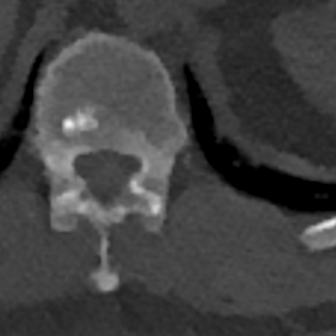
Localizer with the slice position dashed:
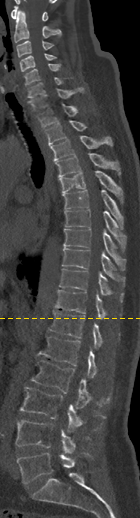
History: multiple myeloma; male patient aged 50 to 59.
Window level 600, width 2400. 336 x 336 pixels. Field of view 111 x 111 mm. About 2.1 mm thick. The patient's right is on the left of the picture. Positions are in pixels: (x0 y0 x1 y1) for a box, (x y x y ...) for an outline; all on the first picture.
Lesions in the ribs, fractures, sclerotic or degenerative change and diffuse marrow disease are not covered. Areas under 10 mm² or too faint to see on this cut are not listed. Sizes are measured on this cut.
Top picture: axial CT of the spine, zoomed in, 40 keV virtual monoenergetic image; non-contrast, dual-layer spectral CT.
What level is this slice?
The slice cuts parts of T11 and T12.
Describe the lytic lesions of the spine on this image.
No lytic lesion is recorded on this cut.